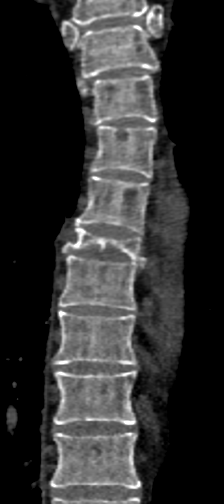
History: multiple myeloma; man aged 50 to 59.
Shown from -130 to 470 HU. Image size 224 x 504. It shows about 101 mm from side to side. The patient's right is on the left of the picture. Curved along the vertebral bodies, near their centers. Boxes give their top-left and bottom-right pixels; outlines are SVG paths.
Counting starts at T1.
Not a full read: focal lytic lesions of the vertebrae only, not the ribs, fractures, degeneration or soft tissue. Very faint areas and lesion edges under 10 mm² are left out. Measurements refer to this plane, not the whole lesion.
Coronal CT reformat of the spine, conventional image; non-contrast, dual-layer spectral CT.
Vertebrae in view: T1 to T11.
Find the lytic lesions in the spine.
5 x 3 mm focal osteolytic lesion, seen as 2 separate areas, of which the first was measured, x1=134 y1=32 x2=141 y2=41 and x1=142 y1=53 x2=152 y2=61. Focal osteolytic lesion, 5 x 4 mm, at x1=105 y1=84 x2=116 y2=93. 16 x 6 mm focal osteolytic lesion, at x1=136 y1=81 x2=150 y2=113. 6 x 5 mm focal osteolytic lesion, at x1=116 y1=129 x2=128 y2=140. 13 x 7 mm focal osteolytic lesion, at x1=123 y1=189 x2=137 y2=215. 8 x 4 mm focal osteolytic lesion, at x1=97 y1=266 x2=107 y2=282. Focal osteolytic lesion, 9 x 4 mm, at x1=115 y1=377 x2=124 y2=395.
In all, seven focal osteolytic lesions on this image. The largest measures 16 x 6 mm.